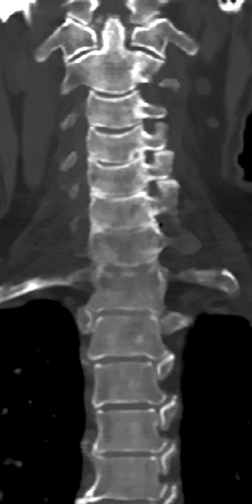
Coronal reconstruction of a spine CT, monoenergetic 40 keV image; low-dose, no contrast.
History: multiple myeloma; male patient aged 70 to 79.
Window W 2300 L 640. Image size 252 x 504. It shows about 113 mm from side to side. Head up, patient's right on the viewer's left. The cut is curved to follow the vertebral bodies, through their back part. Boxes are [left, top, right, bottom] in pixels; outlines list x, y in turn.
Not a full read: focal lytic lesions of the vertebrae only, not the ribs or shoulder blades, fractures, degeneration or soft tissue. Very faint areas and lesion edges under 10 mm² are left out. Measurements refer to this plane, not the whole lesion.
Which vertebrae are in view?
Levels shown: C1 to T5.
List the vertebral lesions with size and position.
- Focal lytic lesion, 0.6 x 0.4 cm, at [69, 72, 82, 81].
- Focal lytic lesion, 0.7 x 0.5 cm, at [98, 386, 108, 400].
- Focal lytic lesion, 0.4 x 0.3 cm, at [104, 433, 111, 441].